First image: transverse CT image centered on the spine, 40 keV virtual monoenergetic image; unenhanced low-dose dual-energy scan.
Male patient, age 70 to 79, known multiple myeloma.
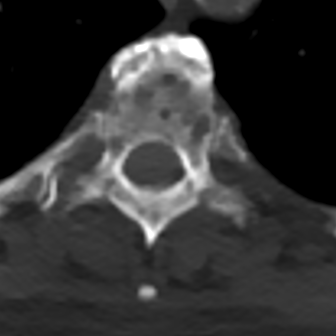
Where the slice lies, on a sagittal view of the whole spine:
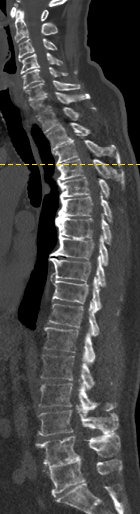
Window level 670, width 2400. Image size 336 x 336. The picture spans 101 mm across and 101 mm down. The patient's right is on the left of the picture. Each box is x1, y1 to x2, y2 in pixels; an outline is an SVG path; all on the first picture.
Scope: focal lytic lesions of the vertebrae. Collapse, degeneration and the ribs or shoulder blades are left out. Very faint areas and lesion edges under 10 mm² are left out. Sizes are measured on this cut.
Levels in the slice: T3 and T4.
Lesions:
Lytic lesion, 6 x 5 mm, at x1=135 y1=87 x2=152 y2=105. Lytic lesion, 8 x 5 mm, at x1=190 y1=116 x2=209 y2=141.
In all, two lytic lesions on this image. Largest: 8 x 5 mm.